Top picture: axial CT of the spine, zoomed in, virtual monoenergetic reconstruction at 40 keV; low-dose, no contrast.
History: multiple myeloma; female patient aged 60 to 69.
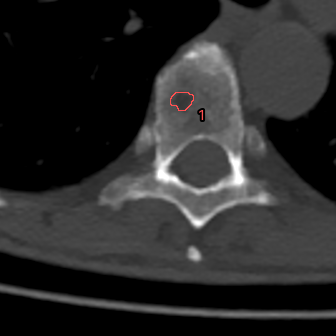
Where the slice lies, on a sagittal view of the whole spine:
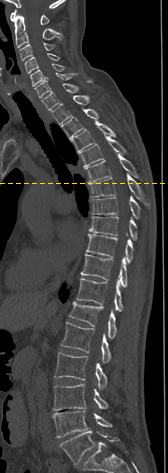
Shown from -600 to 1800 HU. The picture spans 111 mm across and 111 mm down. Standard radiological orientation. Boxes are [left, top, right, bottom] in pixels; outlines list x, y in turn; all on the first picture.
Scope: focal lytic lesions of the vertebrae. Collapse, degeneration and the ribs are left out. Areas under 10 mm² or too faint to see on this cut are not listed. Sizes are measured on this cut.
This is T6.
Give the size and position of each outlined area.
1. Focal lytic lesion, 7 mm, at [171, 93, 192, 109].